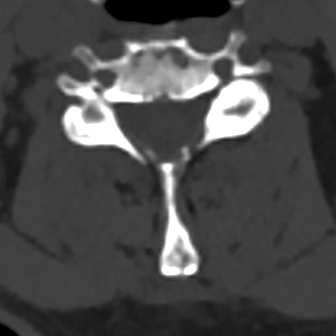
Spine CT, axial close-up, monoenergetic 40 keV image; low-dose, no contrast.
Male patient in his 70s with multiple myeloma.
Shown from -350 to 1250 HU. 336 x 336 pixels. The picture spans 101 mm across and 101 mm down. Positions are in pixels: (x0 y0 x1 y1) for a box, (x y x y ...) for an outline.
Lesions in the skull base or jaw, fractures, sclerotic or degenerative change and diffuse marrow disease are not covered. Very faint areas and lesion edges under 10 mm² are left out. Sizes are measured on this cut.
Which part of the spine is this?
Region: cervical spine.
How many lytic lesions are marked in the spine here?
One osteolytic lesion.
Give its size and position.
- Osteolytic lesion, 7 by 4 mm, at (169 47 187 67).